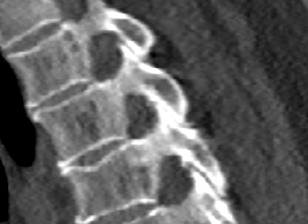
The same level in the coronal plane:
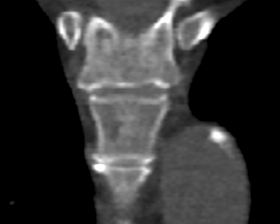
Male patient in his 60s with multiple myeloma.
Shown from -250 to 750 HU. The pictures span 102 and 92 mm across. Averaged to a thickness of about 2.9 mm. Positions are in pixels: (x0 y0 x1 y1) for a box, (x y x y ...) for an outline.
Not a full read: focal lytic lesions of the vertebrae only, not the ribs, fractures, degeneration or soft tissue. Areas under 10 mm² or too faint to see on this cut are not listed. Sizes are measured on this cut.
Sagittal and coronal CT close-ups of one vertebra, standard (polyenergetic) image; low-dose technique without contrast.
Thoracic spine.
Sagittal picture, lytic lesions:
Focal lytic lesion, 12 by 7 mm, at (76 102 98 138).
Focal lytic lesion, 8 by 4 mm, seen as 2 separate areas, of which the first was measured, (120 172 131 197) and (138 167 148 188).
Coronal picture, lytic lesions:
Focal lytic lesion, 8 by 6 mm, at (104 118 121 141).
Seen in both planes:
Sagittal (76 102 98 138) matches coronal (104 118 121 141); AP 7 mm, transverse 6 mm, craniocaudal 12 mm.